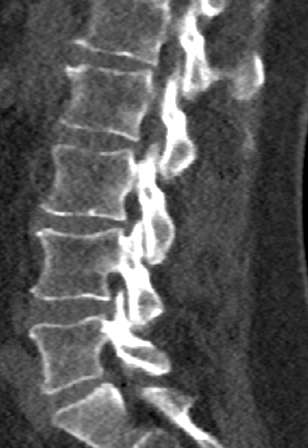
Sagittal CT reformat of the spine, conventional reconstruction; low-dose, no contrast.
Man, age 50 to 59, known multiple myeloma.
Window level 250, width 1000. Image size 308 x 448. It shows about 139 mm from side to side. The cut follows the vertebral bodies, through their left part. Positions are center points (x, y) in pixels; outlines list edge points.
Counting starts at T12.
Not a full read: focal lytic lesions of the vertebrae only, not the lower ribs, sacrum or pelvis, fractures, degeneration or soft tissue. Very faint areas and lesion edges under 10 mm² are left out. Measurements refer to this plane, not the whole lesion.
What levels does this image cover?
Vertebrae in view: T12 to L5.
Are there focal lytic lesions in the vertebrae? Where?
8 x 6 mm osteolytic lesion, at center (115, 99).